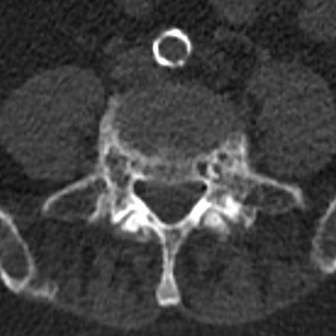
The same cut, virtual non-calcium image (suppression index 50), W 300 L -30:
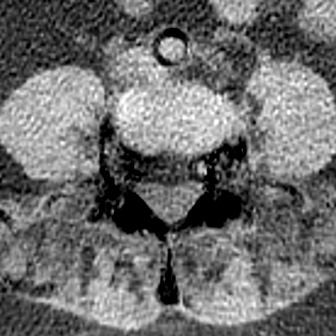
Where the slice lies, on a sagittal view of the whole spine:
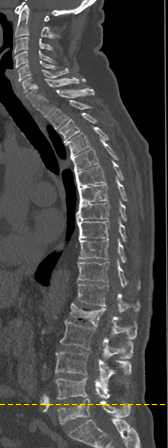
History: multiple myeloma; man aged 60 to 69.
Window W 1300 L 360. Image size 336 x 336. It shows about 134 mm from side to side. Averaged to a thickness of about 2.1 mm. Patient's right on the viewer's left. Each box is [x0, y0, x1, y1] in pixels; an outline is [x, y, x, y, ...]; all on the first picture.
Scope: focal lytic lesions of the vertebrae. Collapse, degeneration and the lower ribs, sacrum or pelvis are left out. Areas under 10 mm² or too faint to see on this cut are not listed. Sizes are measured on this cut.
Top picture: axial CT of the spine, zoomed in, conventional reconstruction; non-contrast, dual-layer spectral CT.
The slice cuts parts of L4 and L5.
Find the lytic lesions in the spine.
No lytic lesion is recorded on this cut.